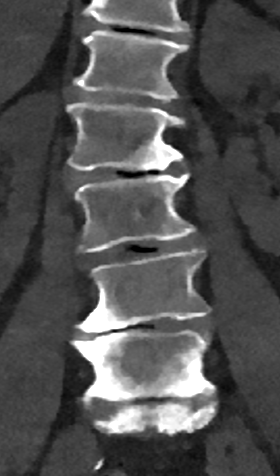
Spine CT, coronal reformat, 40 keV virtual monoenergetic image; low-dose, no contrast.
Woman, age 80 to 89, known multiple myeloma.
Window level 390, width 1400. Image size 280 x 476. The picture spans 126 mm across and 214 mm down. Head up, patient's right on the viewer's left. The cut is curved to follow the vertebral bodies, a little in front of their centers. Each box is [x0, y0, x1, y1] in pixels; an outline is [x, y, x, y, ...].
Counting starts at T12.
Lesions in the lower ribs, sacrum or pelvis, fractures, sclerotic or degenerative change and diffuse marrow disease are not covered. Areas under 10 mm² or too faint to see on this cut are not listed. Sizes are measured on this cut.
The image shows T12 to L5.
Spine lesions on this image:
6 x 4 mm focal lytic lesion, at [140, 207, 153, 215].
In all, one focal lytic lesion on this image.